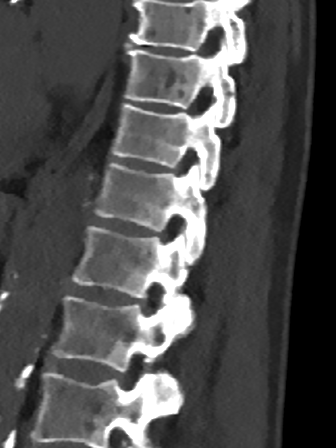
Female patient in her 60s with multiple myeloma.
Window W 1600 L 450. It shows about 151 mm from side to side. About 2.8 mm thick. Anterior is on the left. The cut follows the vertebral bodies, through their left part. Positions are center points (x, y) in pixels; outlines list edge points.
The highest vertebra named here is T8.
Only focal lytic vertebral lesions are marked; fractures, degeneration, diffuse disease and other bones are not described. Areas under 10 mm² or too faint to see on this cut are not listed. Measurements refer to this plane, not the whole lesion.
Sagittal reconstruction of a spine CT, monoenergetic 40 keV image; low-dose, no contrast.
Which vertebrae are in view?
Levels shown: T8 to L2.
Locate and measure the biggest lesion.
Lytic lesion, 0.9 x 0.5 cm, at center (169, 77).
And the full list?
Lytic lesion, 0.6 x 0.4 cm, at center (151, 91).
Lytic lesion, 0.9 x 0.5 cm, at center (169, 77).
Lytic lesion, 0.5 x 0.3 cm, at center (96, 407).